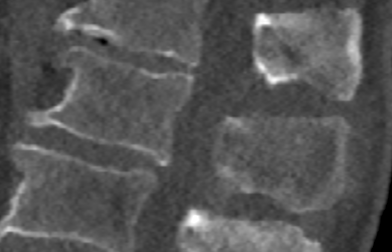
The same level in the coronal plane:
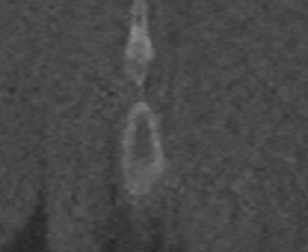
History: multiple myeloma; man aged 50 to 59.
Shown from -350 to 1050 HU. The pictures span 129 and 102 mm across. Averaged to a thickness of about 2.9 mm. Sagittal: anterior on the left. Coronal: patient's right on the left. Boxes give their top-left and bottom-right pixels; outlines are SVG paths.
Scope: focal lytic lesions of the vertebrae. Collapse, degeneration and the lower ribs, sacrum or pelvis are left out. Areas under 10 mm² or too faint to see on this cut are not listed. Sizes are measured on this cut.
Spine CT, one level in sagittal and coronal reformats, conventional reconstruction; unenhanced low-dose dual-energy scan.
The pictures show the lumbar spine.
The pictures are centered on L2. Neighbors in view: L1 and L3.
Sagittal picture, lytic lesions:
- Focal osteolytic lesion, 2.0 x 0.8 cm, outline M329 140L334 145V161L331 170L311 194L307 195L306 189L312 182L309 175L314 163L312 154L324 147Z.
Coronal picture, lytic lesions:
Focal osteolytic lesion, 1.2 x 0.6 cm, at x1=133 y1=125 x2=150 y2=162.
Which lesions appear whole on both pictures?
Sagittal x1=305 y1=140 x2=334 y2=195 matches coronal x1=133 y1=125 x2=150 y2=162; AP 10 mm, transverse 6 mm, craniocaudal 18 mm.